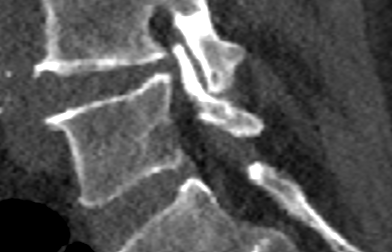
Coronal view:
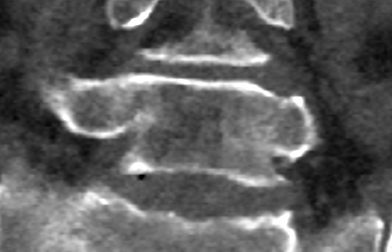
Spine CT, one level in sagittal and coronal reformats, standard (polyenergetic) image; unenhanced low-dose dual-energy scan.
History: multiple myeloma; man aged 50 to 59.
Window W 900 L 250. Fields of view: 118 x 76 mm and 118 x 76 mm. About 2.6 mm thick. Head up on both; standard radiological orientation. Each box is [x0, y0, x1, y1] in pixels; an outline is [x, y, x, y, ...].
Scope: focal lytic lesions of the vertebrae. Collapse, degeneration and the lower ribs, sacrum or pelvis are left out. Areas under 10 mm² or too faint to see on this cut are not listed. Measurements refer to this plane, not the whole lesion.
Lumbar spine.
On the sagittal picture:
[{"label": "lytic lesion", "size": "11 x 8 mm", "location": "[149, 125, 174, 158]"}]
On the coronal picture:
[{"label": "lytic lesion", "size": "18 x 11 mm", "location": "outline [179, 106, 180, 138, 175, 141, 177, 154, 173, 155, 170, 147, 168, 153, 160, 159, 147, 157, 143, 149, 143, 134, 149, 129, 171, 130, 175, 125]"}]
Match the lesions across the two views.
The lesion at [149, 125, 174, 158] (sagittal) is the one at [143, 106, 180, 159] (coronal): 8 mm front to back, 11 mm side to side, 16 mm tall.